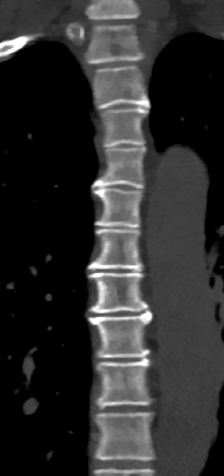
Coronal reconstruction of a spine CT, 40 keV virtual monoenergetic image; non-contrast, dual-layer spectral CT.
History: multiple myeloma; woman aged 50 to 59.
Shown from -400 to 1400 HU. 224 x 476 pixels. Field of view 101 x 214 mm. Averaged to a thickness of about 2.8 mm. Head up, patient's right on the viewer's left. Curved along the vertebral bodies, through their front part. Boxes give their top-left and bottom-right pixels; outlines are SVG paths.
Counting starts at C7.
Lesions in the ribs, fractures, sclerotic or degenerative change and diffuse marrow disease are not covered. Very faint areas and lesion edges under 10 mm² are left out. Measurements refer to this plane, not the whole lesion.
The image shows C7 to T11.
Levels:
C7: x1=87 y1=0 x2=138 y2=18
T1: x1=85 y1=26 x2=142 y2=63
T2: x1=92 y1=66 x2=149 y2=108
T3: x1=103 y1=108 x2=146 y2=146
T4: x1=94 y1=148 x2=144 y2=187
T5: x1=96 y1=189 x2=140 y2=227
T6: x1=89 y1=229 x2=141 y2=268
T7: x1=90 y1=274 x2=147 y2=312
T8: x1=89 y1=312 x2=151 y2=357
T9: x1=97 y1=360 x2=151 y2=405
T10: x1=95 y1=413 x2=154 y2=459
T11: x1=95 y1=468 x2=153 y2=475
Findings:
| Finding | Size | Location |
|---|---|---|
| osteolytic lesion | 6 x 4 mm | x1=111 y1=45 x2=120 y2=54 |
| osteolytic lesion | 6 x 2 mm | x1=117 y1=240 x2=122 y2=253 |
| osteolytic lesion | 10 x 4 mm | x1=117 y1=281 x2=126 y2=301 |